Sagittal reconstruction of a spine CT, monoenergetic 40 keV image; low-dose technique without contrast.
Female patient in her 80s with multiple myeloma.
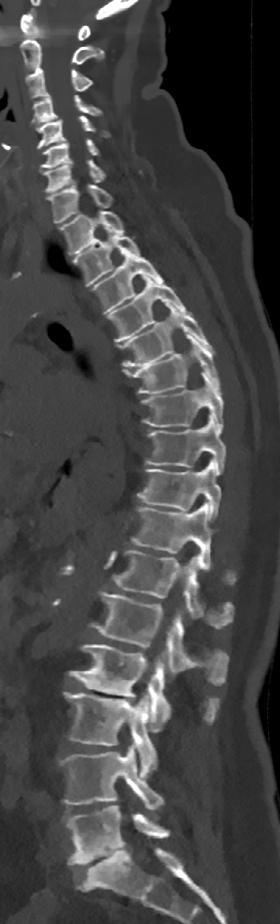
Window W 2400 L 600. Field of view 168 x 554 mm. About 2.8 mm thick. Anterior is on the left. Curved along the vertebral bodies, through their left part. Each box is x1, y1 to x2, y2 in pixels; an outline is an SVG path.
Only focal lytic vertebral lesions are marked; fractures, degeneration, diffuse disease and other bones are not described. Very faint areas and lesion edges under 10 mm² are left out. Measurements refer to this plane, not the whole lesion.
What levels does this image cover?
Levels shown: C1 to L5.
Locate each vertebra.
C1: x1=20 y1=13 x2=89 y2=40; C2: x1=20 y1=39 x2=103 y2=69; C3: x1=26 y1=70 x2=92 y2=97; C4: x1=33 y1=95 x2=102 y2=122; C5: x1=37 y1=115 x2=108 y2=147; C6: x1=41 y1=139 x2=97 y2=167; C7: x1=44 y1=160 x2=103 y2=191; T1: x1=48 y1=186 x2=111 y2=222; T2: x1=59 y1=211 x2=124 y2=254; T3: x1=73 y1=229 x2=139 y2=285; T4: x1=92 y1=254 x2=162 y2=312; T5: x1=107 y1=276 x2=185 y2=341; T6: x1=118 y1=307 x2=210 y2=366; T7: x1=125 y1=336 x2=219 y2=393; T8: x1=143 y1=374 x2=223 y2=432; T9: x1=147 y1=416 x2=225 y2=473; T10: x1=137 y1=461 x2=220 y2=517; T11: x1=132 y1=504 x2=235 y2=583; T12: x1=114 y1=550 x2=234 y2=629; L1: x1=92 y1=592 x2=228 y2=685; L2: x1=69 y1=645 x2=219 y2=731; L3: x1=64 y1=693 x2=155 y2=776; L4: x1=61 y1=745 x2=164 y2=809; L5: x1=67 y1=806 x2=169 y2=864
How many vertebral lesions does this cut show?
Three osteolytic lesions.
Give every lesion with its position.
- Osteolytic lesion, 0.6 x 0.3 cm, at x1=25 y1=50 x2=29 y2=58.
- Osteolytic lesion, 0.6 x 0.4 cm, at x1=169 y1=483 x2=178 y2=489.
- Osteolytic lesion, 1.2 x 0.6 cm, at x1=105 y1=664 x2=125 y2=673.